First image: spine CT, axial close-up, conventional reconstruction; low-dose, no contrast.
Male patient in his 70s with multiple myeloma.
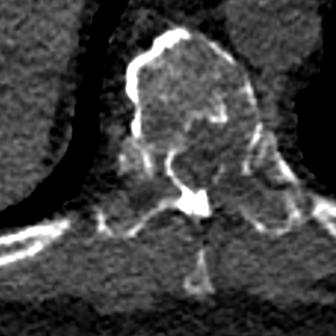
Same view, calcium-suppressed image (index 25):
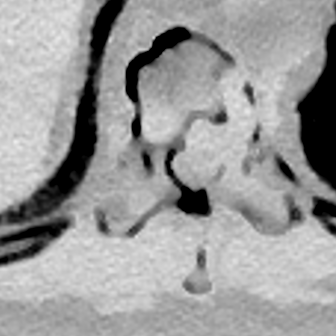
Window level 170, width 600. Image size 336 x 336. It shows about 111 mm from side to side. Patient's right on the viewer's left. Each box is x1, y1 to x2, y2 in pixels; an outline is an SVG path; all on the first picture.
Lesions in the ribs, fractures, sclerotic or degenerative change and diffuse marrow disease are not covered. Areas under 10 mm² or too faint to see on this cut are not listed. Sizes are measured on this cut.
The slice lies in the thoracic spine.
The vertebra's cross-section is at x1=98 y1=28 x2=293 y2=237.
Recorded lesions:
[{"label": "focal lytic lesion", "size": "9 x 6 mm", "location": "x1=138 y1=69 x2=160 y2=89"},
{"label": "focal lytic lesion", "size": "12 x 10 mm", "location": "x1=142 y1=108 x2=178 y2=139"},
{"label": "focal lytic lesion", "size": "41 x 23 mm", "location": "outline M234 69L243 73L238 94L246 99L255 114V126L246 140V153L240 165L241 174L252 182V188L246 192L222 189L219 182L227 169L223 155L211 146L191 147L186 135L197 119L218 127L229 121L221 79Z"}]